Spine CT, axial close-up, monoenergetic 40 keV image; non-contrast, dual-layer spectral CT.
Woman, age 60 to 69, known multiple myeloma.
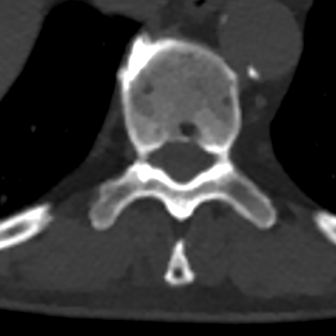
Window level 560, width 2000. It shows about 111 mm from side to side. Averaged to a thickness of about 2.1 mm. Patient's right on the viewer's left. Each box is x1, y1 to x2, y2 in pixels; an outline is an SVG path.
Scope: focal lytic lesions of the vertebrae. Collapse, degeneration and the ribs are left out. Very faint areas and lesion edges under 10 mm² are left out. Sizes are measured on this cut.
Thoracic spine.
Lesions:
- Focal osteolytic lesion, 7 x 4 mm, at x1=179 y1=123 x2=198 y2=136.